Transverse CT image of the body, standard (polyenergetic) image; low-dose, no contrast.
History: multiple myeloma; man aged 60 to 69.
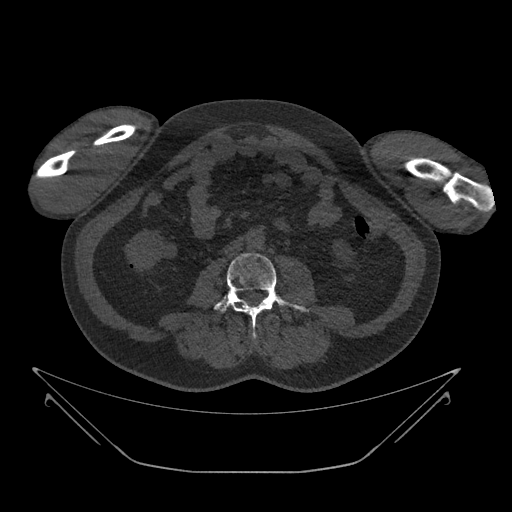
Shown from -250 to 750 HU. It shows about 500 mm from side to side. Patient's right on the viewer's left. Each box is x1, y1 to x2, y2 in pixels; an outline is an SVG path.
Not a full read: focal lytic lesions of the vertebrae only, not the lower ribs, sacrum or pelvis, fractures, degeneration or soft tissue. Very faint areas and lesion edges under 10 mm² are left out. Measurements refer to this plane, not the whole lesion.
Region: lumbar spine.
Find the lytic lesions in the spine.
| Label | Size on this cut | Position |
|---|---|---|
| focal osteolytic lesion | 14 x 9 mm, attenuation near -10 HU | in 2 parts (size of the first), x1=231 y1=277 x2=243 y2=287 and x1=235 y1=302 x2=242 y2=307 |
| focal osteolytic lesion | 6 x 4 mm | x1=257 y1=257 x2=260 y2=262 |